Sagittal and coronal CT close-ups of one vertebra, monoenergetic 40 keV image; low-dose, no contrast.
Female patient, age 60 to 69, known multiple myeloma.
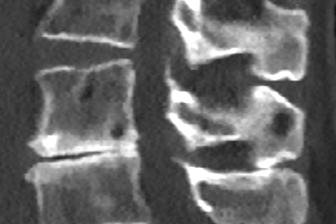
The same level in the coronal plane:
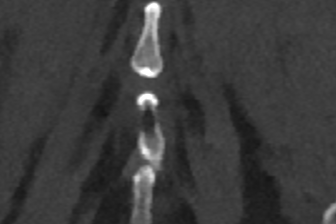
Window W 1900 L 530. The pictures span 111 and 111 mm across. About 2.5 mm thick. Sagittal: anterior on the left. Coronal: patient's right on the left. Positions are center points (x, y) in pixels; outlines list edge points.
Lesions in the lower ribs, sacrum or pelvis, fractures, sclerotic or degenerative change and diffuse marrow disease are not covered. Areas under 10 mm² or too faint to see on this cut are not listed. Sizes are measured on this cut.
Lumbar spine.
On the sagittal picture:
0.6 x 0.4 cm focal osteolytic lesion, at center (86, 93).
0.8 x 0.6 cm focal osteolytic lesion, at center (281, 124).
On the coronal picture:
0.8 x 0.5 cm focal osteolytic lesion, at center (149, 120).
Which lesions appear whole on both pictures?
Sagittal center (281, 124) matches coronal center (149, 120).